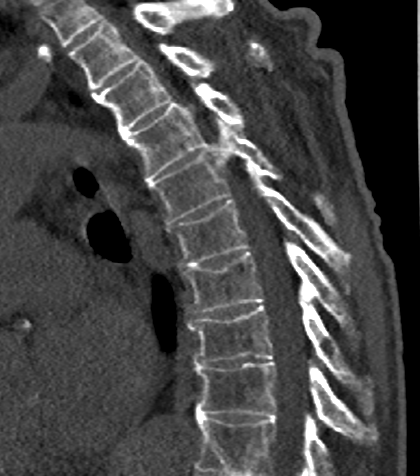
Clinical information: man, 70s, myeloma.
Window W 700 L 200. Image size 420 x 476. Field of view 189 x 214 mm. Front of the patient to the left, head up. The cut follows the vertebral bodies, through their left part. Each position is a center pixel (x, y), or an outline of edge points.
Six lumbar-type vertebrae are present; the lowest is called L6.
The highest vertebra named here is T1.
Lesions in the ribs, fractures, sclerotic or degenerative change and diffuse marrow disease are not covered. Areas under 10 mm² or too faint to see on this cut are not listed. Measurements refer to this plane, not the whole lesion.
Sagittal reconstruction of a spine CT, conventional image; low-dose technique without contrast.
Levels shown: T1 to T10.
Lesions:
- 5 by 4 mm focal osteolytic lesion, at center (60, 7).
- 10 by 8 mm focal osteolytic lesion, at center (121, 93).
- 12 by 7 mm focal osteolytic lesion, at center (153, 136).
- 6 by 4 mm focal osteolytic lesion, at center (202, 283).
- 14 by 10 mm focal osteolytic lesion, outline (224, 328) (232, 330) (234, 342) (223, 346) (219, 350) (212, 339) (208, 337) (209, 333) (205, 331) (212, 329) (214, 332) (217, 332) (217, 335) (221, 339) (224, 336).
- 9 by 4 mm focal osteolytic lesion, at center (240, 392).
- 14 by 9 mm focal osteolytic lesion, outline (223, 428) (228, 429) (228, 433) (232, 440) (243, 442) (244, 447) (233, 448) (233, 457) (218, 444) (228, 440) (226, 438) (222, 440) (224, 437).